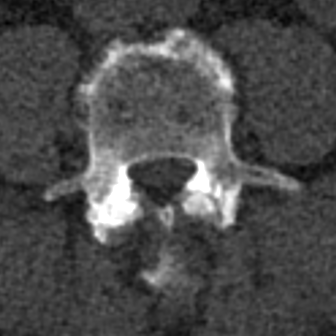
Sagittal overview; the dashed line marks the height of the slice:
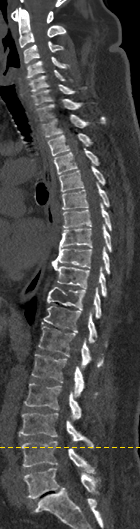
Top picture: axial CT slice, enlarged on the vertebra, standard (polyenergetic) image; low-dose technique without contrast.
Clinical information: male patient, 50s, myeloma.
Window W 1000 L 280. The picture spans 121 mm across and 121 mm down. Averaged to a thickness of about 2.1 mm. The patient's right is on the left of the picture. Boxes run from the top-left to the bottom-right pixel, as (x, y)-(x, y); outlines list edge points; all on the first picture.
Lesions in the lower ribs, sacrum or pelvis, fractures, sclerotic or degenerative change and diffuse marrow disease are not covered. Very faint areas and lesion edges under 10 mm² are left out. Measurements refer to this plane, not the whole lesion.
The slice cuts parts of L3 and L4.
Vertebra: (46, 27)-(300, 241).
Lesions:
10 x 6 mm focal lytic lesion, at (141, 57)-(167, 75). 6 x 5 mm focal lytic lesion, at (176, 106)-(189, 123).
Summary: two focal lytic lesions. The largest measures 10 x 6 mm.